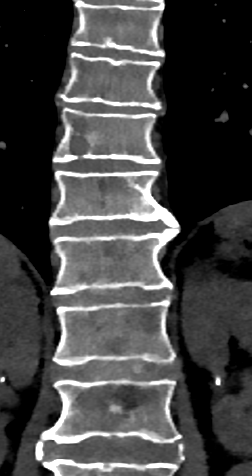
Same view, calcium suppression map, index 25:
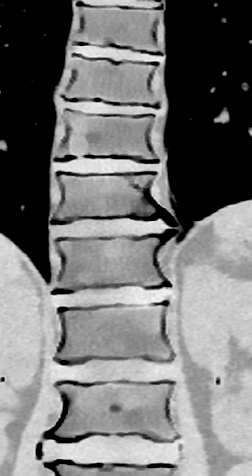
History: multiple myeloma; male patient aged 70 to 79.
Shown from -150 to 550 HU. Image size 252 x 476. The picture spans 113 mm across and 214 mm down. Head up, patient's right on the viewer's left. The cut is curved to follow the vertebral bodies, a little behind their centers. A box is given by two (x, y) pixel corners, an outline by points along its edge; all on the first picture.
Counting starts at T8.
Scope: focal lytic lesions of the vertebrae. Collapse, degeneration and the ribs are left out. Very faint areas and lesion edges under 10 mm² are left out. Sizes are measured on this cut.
Top picture: coronal reconstruction of a spine CT, virtual monoenergetic reconstruction at 40 keV; non-contrast, dual-layer spectral CT.
Levels shown: T8 to L3.
Lesions:
10 by 8 mm focal osteolytic lesion, at (69, 136)-(89, 154).
In all, one focal osteolytic lesion on this image.